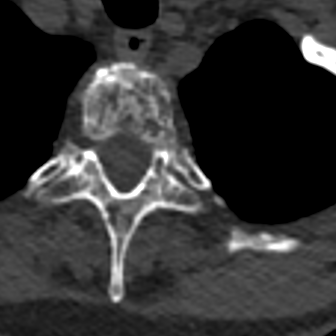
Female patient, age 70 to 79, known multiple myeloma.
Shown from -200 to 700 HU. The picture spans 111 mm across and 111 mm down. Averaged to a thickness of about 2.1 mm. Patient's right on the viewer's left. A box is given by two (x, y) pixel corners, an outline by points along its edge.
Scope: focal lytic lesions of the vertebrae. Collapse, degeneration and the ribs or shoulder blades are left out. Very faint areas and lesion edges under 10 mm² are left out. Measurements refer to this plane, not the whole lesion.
Transverse CT image centered on the spine, standard (polyenergetic) image; unenhanced low-dose dual-energy scan.
Thoracic spine.
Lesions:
0.7 x 0.5 cm focal osteolytic lesion, in 2 parts (size of the first), (143, 119)-(160, 136) and (158, 97)-(169, 114).